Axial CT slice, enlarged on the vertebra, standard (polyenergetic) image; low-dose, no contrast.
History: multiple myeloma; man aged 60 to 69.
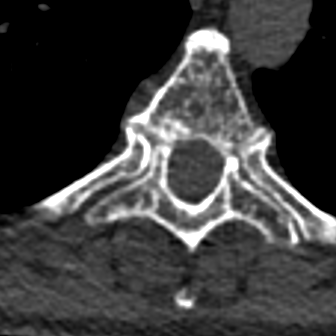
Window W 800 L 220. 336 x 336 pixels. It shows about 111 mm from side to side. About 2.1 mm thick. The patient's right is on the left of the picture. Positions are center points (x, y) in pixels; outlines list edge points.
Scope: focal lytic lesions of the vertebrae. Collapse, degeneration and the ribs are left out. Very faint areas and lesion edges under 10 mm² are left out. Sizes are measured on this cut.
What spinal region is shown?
Region: thoracic spine.
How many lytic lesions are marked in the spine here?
Three focal lytic lesions.
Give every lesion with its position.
Focal lytic lesion, 1.4 x 0.7 cm, outline (183, 84) (189, 84) (193, 88) (190, 96) (180, 106) (160, 112) (159, 102) (168, 90).
Focal lytic lesion, 0.5 x 0.4 cm, at center (196, 108).
Focal lytic lesion, 1.2 x 0.8 cm, outline (222, 78) (229, 83) (223, 93) (223, 100) (229, 103) (237, 99) (238, 105) (234, 112) (225, 112) (212, 105) (209, 85) (219, 86).